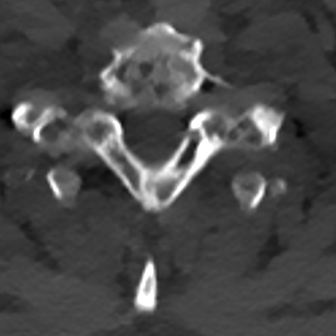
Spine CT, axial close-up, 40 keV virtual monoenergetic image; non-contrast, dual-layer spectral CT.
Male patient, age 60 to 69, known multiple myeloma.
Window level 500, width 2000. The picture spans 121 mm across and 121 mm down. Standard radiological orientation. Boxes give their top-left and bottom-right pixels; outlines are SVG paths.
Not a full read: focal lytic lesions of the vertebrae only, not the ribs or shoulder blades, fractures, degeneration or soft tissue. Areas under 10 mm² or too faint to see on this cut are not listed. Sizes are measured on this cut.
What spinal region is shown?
Cervical and thoracic spine.
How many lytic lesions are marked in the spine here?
Two focal osteolytic lesions.
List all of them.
- 13 x 5 mm focal osteolytic lesion, in 2 parts (size of the first), x1=132 y1=64 x2=152 y2=94 and x1=115 y1=62 x2=128 y2=82.
- 4 x 3 mm focal osteolytic lesion, at x1=154 y1=85 x2=165 y2=92.